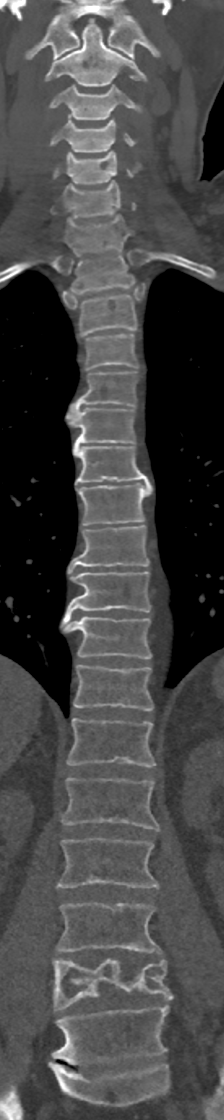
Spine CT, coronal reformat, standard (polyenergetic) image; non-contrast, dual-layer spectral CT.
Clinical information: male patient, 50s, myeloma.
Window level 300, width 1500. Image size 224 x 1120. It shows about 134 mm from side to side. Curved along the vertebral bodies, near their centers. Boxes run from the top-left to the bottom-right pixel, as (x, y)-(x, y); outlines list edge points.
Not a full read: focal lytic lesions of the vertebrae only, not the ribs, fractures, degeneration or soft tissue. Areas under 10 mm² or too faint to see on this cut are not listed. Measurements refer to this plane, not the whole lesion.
Levels shown: C1 to L5.
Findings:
6 mm osteolytic lesion, at (101, 162)-(108, 168). 9 mm osteolytic lesion, at (114, 224)-(126, 235). 7 mm osteolytic lesion, at (107, 300)-(114, 310). 7 mm osteolytic lesion, at (100, 388)-(108, 398). Osteolytic lesion, 10 mm, at (104, 596)-(119, 603). 9 mm osteolytic lesion, at (122, 585)-(131, 598). 12 mm osteolytic lesion, at (122, 908)-(136, 925). 18 mm osteolytic lesion, outline (71, 968) (77, 970) (79, 975) (75, 977) (72, 976) (67, 981) (76, 987) (81, 987) (73, 996) (68, 996) (63, 989) (62, 980). Osteolytic lesion, 7 mm, at (104, 965)-(111, 976). Osteolytic lesion, 8 mm, at (146, 978)-(156, 987). Osteolytic lesion, 4 mm, at (125, 1024)-(130, 1030).
In all, eleven osteolytic lesions on this image. Largest: 18 mm.